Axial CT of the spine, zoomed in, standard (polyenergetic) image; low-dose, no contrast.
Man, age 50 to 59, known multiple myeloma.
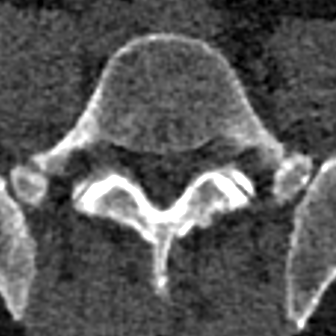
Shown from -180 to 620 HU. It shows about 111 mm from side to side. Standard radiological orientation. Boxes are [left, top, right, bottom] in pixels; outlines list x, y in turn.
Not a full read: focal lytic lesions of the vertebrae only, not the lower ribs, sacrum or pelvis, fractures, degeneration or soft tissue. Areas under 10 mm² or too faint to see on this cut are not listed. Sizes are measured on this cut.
Region: lumbar spine.
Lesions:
No focal lytic lesion is marked on this image.